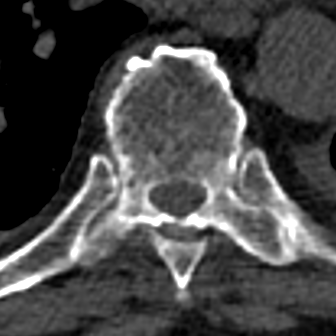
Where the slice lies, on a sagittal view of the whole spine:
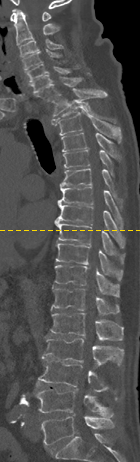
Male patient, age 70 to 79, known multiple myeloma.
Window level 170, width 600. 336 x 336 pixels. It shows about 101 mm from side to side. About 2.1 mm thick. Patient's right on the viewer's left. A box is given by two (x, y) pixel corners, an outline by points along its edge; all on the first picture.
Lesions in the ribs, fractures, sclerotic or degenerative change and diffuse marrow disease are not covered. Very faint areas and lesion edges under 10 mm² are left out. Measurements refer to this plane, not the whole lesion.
First image: spine CT, axial close-up, conventional reconstruction; low-dose, no contrast.
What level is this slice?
The slice cuts parts of T8 and T9.
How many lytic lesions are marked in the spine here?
One osteolytic lesion.
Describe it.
12 by 9 mm osteolytic lesion, at (163, 57)-(193, 88).